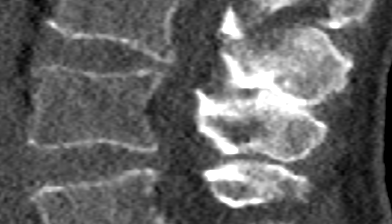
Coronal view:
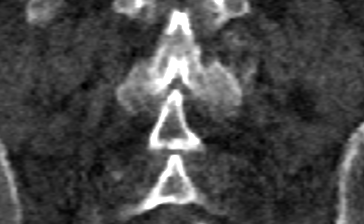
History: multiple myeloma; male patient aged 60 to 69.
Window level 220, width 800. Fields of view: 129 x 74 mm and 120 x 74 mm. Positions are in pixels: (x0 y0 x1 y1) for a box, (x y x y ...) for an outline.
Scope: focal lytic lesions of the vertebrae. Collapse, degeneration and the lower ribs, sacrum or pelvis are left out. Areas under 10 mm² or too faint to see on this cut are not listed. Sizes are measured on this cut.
Spine CT, one level in sagittal and coronal reformats, conventional reconstruction; low-dose technique without contrast.
Lumbar spine.
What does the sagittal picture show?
| Label | Size on this cut | Position |
|---|---|---|
| focal lytic lesion | 10 mm | outline (251 121 256 121 259 124 258 128 249 135 247 141 234 142 230 129 247 125) |
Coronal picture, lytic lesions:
| Label | Size on this cut | Position |
|---|---|---|
| focal lytic lesion | 6 mm | (162 122 178 137) |
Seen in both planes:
Sagittal (230 121 259 142) matches coronal (162 122 178 137); AP 10 mm, transverse 5 mm, craniocaudal 7 mm.